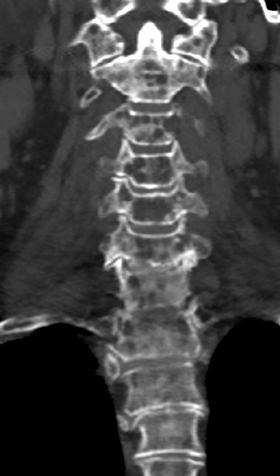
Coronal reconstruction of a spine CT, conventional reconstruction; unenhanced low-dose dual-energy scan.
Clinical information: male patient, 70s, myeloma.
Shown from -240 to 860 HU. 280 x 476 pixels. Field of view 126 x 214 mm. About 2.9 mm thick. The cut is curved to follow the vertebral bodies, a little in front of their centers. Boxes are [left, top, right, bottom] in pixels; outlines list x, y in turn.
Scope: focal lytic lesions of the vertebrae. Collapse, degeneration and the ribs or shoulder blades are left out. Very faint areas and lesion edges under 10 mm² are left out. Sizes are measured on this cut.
Vertebrae in view: C1 to T4.
Levels:
C1: [72, 18, 248, 65]
C2: [81, 23, 208, 106]
C3: [85, 104, 202, 144]
C4: [100, 140, 205, 188]
C5: [98, 179, 207, 225]
C6: [100, 216, 211, 266]
C7: [104, 257, 197, 311]
T1: [114, 312, 199, 361]
T2: [124, 362, 202, 415]
T3: [133, 408, 203, 456]
T4: [138, 457, 202, 475]
Lesions:
- Osteolytic lesion, 6 mm, seen as 2 separate areas, of which the first was measured, [156, 75, 166, 84] and [146, 61, 156, 68].
- Osteolytic lesion, 9 mm, at [131, 116, 149, 125].
- Osteolytic lesion, 8 mm, seen as 2 separate areas, of which the first was measured, [163, 115, 179, 131] and [148, 129, 162, 142]; mean about 30 HU.
- Osteolytic lesion, 12 mm, at [124, 158, 146, 182]; mean about 30 HU.
- Osteolytic lesion, 13 mm, at [152, 157, 171, 184]; mean about 50 HU.
- Osteolytic lesion, 7 mm, at [120, 186, 129, 200].
- Osteolytic lesion, 18 mm, at [132, 198, 171, 220]; mean about 30 HU.
- Osteolytic lesion, 11 mm, at [135, 238, 153, 258]; mean about 40 HU.
- Osteolytic lesion, 4 mm, at [174, 243, 182, 249].
- Osteolytic lesion, 6 mm, at [128, 276, 138, 287].
- Osteolytic lesion, 9 mm, at [139, 291, 155, 306].
- Osteolytic lesion, 7 mm, seen as 2 separate areas, of which the first was measured, [122, 322, 132, 336] and [124, 340, 134, 350].
- Osteolytic lesion, 14 mm, seen as 2 separate areas, of which the first was measured, outline [179, 318, 186, 321, 190, 328, 190, 332, 186, 335, 186, 340, 184, 341, 181, 339, 183, 336, 179, 331, 170, 330, 168, 327, 161, 325, 165, 319, 177, 320] and [141, 318, 154, 324]; mean about 40 HU.
- Osteolytic lesion, 5 mm, at [131, 374, 138, 384].
- Osteolytic lesion, 4 mm, at [183, 440, 190, 447].
- Osteolytic lesion, partly visible, at [152, 462, 162, 475].
- Osteolytic lesion, partly visible, at [177, 464, 186, 475].